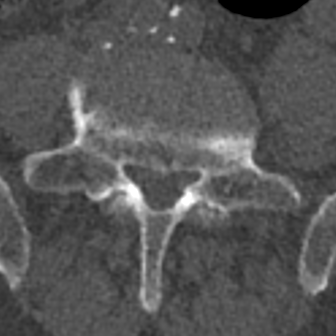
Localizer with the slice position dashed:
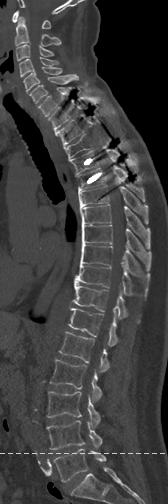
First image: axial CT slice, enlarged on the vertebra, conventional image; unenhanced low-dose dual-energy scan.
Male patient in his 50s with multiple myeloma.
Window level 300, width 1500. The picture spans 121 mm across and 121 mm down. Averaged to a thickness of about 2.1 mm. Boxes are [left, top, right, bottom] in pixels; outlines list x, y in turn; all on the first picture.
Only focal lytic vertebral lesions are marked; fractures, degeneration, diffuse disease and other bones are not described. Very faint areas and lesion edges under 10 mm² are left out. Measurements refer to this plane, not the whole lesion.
Levels in the slice: L4 and L5.
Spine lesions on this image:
10 x 6 mm focal lytic lesion, at [40, 157, 63, 180]; mean about -40 HU.